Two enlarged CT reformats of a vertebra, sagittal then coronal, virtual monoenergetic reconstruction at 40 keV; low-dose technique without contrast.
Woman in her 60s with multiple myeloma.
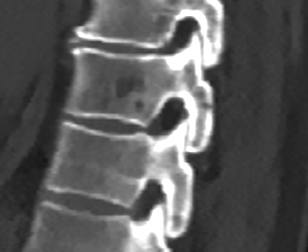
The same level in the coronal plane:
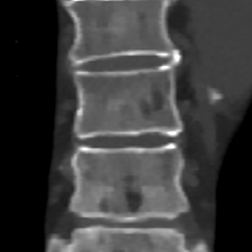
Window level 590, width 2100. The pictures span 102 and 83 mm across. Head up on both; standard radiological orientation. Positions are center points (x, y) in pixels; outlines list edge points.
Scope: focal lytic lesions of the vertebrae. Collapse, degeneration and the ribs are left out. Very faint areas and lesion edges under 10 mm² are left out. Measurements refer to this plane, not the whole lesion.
Region: thoracic spine.
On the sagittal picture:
- 6 x 4 mm osteolytic lesion, at center (101, 100).
- 11 x 7 mm osteolytic lesion, at center (128, 82).
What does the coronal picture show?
11 x 7 mm osteolytic lesion, outline (154, 86) (161, 91) (163, 103) (159, 110) (152, 111) (147, 117) (142, 113) (139, 102) (141, 100) (149, 102) (152, 99).
5 x 2 mm osteolytic lesion, at center (103, 204).
7 x 5 mm osteolytic lesion, at center (133, 201).
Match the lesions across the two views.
The lesion at center (128, 82) (sagittal) is the one at center (151, 101) (coronal): 8 mm front to back, 8 mm side to side, 10 mm tall.